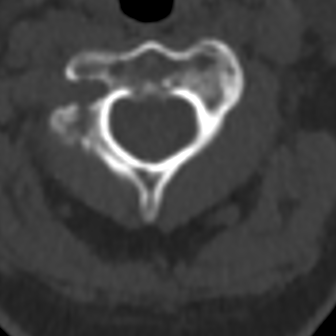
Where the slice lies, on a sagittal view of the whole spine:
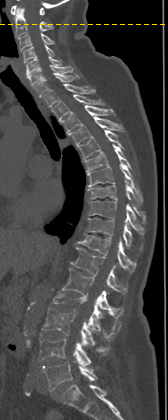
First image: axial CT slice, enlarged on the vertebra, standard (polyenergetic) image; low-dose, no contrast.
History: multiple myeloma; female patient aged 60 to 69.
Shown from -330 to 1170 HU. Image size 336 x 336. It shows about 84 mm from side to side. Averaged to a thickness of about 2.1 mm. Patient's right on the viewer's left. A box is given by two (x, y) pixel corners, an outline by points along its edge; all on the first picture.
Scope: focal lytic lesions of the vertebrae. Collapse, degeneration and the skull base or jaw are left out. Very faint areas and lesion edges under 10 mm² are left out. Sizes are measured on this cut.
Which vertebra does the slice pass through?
The slice passes through C2.
Vertebra: (51, 38)-(242, 220).
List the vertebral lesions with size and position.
- 18 x 7 mm focal lytic lesion, at (110, 52)-(181, 78).